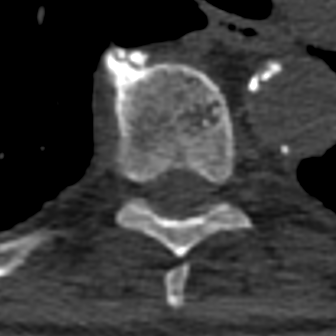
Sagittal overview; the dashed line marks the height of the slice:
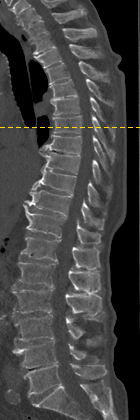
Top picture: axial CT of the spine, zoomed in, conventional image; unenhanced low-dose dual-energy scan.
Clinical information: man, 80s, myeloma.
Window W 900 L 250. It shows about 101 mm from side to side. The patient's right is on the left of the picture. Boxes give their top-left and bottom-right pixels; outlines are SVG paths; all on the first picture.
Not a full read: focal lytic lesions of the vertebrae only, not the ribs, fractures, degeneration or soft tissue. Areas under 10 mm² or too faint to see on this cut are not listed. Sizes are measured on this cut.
Levels in the slice: T5 and T6.
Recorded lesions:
[{"label": "focal lytic lesion", "size": "0.7 x 0.5 cm", "location": "x1=135 y1=125 x2=150 y2=148"},
{"label": "focal lytic lesion", "size": "0.9 x 0.6 cm", "location": "outline M209 105L212 107L215 120L211 122L204 119L201 125H191L187 111Z"}]